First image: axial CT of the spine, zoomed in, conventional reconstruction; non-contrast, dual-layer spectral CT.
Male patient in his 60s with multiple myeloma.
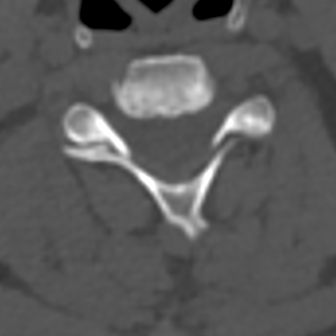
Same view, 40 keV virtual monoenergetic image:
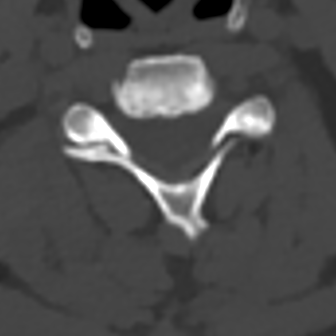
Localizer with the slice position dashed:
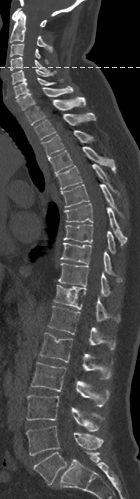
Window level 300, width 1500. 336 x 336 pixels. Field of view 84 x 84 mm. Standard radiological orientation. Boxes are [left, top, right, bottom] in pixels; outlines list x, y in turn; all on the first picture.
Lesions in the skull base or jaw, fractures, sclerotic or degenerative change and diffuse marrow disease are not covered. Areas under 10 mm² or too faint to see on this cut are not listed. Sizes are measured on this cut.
The slice cuts parts of C4 and C5.
Findings:
No focal lytic lesion is marked on this image.